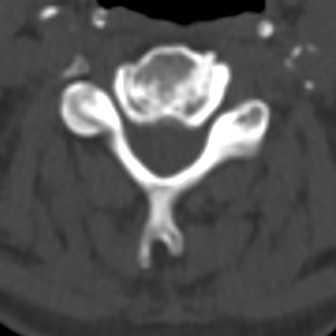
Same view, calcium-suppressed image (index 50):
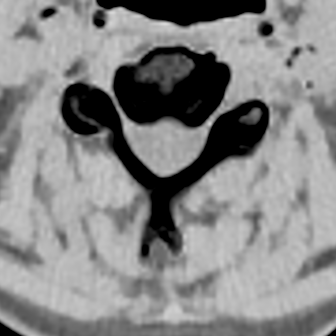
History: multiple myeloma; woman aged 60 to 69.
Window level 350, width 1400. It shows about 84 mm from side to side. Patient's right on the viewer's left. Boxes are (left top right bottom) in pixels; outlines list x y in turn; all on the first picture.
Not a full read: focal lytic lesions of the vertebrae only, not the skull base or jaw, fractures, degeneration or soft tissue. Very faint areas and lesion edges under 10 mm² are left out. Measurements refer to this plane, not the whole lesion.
Top picture: axial CT slice, enlarged on the vertebra, conventional reconstruction; unenhanced low-dose dual-energy scan.
Region: cervical spine.
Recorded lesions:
No focal lytic lesion is marked on this image.